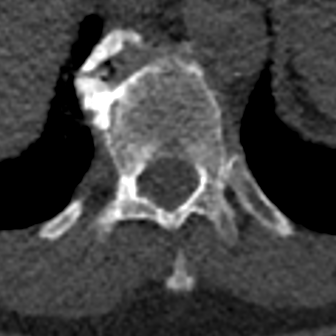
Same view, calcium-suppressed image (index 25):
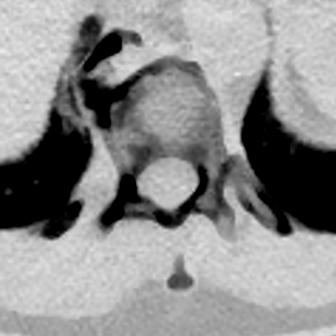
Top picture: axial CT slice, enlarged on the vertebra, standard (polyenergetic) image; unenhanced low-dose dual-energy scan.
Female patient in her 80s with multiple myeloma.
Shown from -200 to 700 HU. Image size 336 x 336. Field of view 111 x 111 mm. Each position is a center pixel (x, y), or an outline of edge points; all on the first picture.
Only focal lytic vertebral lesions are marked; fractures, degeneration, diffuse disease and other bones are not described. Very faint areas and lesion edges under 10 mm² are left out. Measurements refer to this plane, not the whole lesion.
The slice lies in the thoracic spine.
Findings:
No lytic lesion is recorded on this cut.